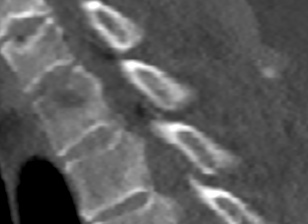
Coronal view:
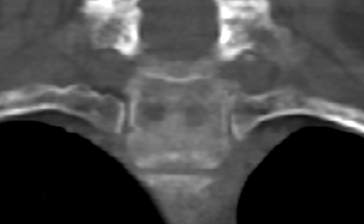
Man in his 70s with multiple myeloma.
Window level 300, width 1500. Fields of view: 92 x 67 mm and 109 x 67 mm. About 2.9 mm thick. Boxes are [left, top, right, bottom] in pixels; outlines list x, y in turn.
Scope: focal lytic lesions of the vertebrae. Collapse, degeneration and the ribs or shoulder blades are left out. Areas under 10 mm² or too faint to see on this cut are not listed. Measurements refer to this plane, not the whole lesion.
Spine CT, one level in sagittal and coronal reformats, conventional reconstruction; unenhanced low-dose dual-energy scan.
The pictures show the cervical and thoracic spine.
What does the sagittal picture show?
10 x 5 mm focal osteolytic lesion, at [53, 90, 84, 107].
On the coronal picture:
Focal osteolytic lesion, 8 x 5 mm, at [140, 104, 165, 122]. Focal osteolytic lesion, 7 x 6 mm, at [186, 106, 207, 126].
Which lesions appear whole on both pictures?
Sagittal [53, 90, 84, 107] matches coronal [140, 104, 165, 122]; AP 9 mm, transverse 8 mm, craniocaudal 6 mm.